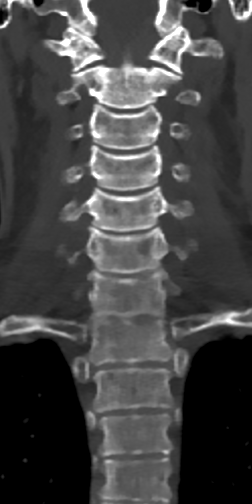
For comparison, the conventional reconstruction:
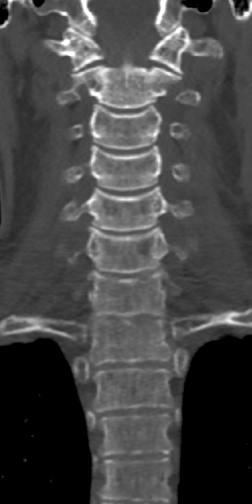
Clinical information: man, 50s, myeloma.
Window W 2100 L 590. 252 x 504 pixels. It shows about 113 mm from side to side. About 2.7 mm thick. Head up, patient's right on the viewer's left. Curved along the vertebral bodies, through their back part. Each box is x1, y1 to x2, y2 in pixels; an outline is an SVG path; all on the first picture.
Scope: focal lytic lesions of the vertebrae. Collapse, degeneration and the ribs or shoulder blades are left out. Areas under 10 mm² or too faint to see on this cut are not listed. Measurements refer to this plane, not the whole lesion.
Top picture: coronal reconstruction of a spine CT, virtual monoenergetic reconstruction at 40 keV; unenhanced low-dose dual-energy scan.
The image shows C1 to T4.
Spine lesions on this image:
9 mm osteolytic lesion, at x1=138 y1=239 x2=150 y2=258.